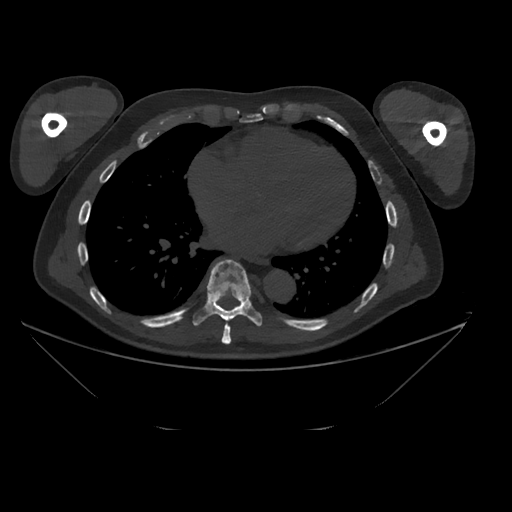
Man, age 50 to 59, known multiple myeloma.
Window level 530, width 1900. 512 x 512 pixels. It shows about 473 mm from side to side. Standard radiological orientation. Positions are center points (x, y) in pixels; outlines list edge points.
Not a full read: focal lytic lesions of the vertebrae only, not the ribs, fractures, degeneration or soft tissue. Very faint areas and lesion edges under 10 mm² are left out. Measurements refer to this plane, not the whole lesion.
CT, axial slice, full field of view, 40 keV virtual monoenergetic image; low-dose technique without contrast.
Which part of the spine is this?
Region: thoracic spine.
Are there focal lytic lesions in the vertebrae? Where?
- Focal lytic lesion, 4 mm, at center (216, 275).
- Focal lytic lesion, 10 mm, at center (225, 267).
- Focal lytic lesion, 11 mm, seen as 2 separate areas, of which the first was measured, center (231, 278) and center (226, 292).
- Focal lytic lesion, 7 mm, at center (240, 275).